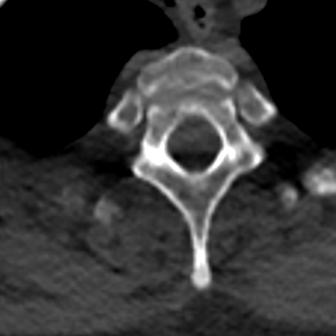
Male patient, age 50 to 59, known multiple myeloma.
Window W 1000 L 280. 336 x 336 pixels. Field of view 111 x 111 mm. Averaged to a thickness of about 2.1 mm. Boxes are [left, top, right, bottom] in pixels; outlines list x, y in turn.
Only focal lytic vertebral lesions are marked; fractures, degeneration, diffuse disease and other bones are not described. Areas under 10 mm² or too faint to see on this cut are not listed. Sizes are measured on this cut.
Spine CT, axial close-up, standard (polyenergetic) image; non-contrast, dual-layer spectral CT.
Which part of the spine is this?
Thoracic spine.
Levels in the slice: T1, T2 and T3.
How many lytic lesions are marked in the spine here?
No lytic lesion was outlined on this cut.